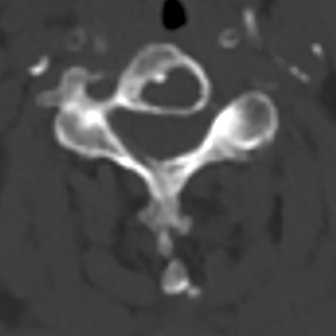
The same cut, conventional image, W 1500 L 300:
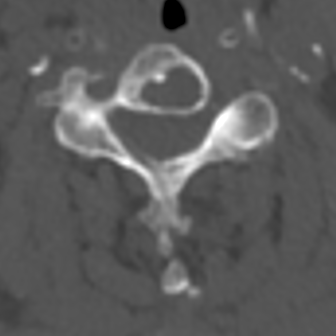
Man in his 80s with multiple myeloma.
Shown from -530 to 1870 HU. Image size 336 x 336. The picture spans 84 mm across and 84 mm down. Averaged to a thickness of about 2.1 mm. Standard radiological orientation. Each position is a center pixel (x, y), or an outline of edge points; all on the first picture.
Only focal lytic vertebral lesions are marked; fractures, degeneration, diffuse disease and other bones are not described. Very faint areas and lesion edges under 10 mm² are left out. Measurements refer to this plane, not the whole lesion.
First image: axial CT slice, enlarged on the vertebra, virtual monoenergetic reconstruction at 40 keV; low-dose, no contrast.
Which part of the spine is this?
Region: cervical spine.
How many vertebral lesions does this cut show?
One lytic lesion.
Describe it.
- 15 x 10 mm lytic lesion, at center (170, 86).